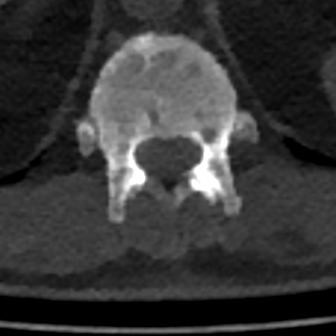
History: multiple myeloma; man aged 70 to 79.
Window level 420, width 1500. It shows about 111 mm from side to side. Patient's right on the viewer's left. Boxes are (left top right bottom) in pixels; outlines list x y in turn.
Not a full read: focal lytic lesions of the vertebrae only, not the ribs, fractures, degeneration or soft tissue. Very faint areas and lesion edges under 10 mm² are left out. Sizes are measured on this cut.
Axial CT of the spine, zoomed in, 40 keV virtual monoenergetic image; non-contrast, dual-layer spectral CT.
The slice lies in the thoracic spine.
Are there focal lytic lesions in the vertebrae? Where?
Osteolytic lesion, 6 by 4 mm, at (147 108 158 125).
Osteolytic lesion, 5 by 3 mm, at (204 129 214 140).